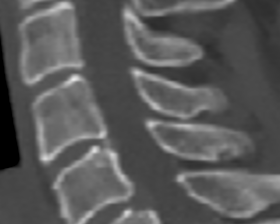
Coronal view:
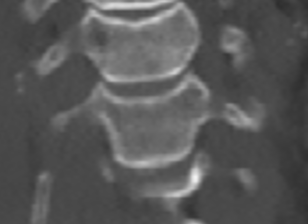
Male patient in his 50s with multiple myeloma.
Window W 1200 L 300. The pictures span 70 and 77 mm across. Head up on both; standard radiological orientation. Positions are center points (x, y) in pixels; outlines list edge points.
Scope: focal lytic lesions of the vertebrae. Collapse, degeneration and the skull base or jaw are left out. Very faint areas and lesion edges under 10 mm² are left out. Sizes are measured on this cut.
Sagittal and coronal CT close-ups of one vertebra, monoenergetic 80 keV image; low-dose technique without contrast.
Region: cervical spine.
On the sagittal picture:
No lytic lesion was outlined on this cut.
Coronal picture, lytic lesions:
No focal lytic lesion is marked on this image.